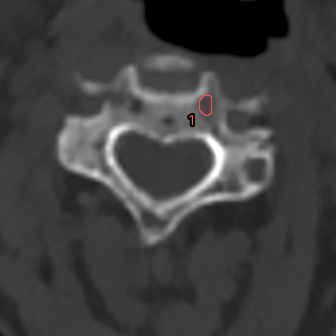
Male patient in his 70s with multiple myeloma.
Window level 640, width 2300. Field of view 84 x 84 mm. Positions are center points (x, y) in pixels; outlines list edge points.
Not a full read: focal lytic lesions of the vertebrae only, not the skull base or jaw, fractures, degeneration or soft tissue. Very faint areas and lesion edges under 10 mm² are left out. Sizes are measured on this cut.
Axial CT slice, enlarged on the vertebra, 40 keV virtual monoenergetic image; non-contrast, dual-layer spectral CT.
Cervical spine.
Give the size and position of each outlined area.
1. Lytic lesion, 5 x 3 mm, at center (205, 105).